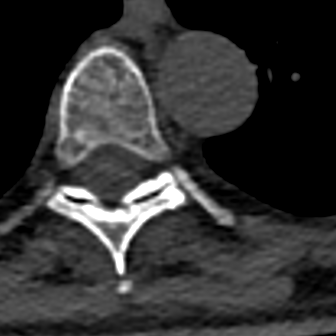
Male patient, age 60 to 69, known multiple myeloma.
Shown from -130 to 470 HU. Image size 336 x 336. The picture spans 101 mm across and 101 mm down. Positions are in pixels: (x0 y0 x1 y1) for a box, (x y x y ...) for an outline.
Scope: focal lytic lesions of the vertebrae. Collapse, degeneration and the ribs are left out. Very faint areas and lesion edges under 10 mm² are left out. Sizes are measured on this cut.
Axial CT slice, enlarged on the vertebra, standard (polyenergetic) image; unenhanced low-dose dual-energy scan.
Thoracic spine.
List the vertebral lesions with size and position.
| Finding | Size | Location |
|---|---|---|
| focal lytic lesion | 9 mm | (103 56 125 80) |
| focal lytic lesion | 5 mm | (143 134 154 149) |